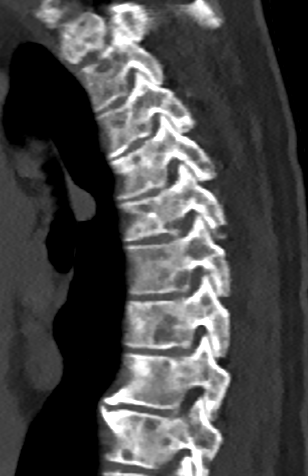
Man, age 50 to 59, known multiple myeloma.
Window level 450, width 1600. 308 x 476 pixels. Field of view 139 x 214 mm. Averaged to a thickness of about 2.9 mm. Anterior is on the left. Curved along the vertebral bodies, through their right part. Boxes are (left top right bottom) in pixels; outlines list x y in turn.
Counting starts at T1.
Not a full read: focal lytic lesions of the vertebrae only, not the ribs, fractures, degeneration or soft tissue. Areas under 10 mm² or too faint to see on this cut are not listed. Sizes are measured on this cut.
Spine CT, sagittal reformat, 40 keV virtual monoenergetic image; low-dose technique without contrast.
The image shows T1 to T11.
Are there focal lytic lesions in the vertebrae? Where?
Focal osteolytic lesion, 1.6 x 0.9 cm, outline (113 51 123 51 127 54 126 61 115 62 120 67 118 71 115 74 113 68 110 68 107 71 96 71 100 60 111 60 113 58 111 55).
Focal osteolytic lesion, 0.5 x 0.3 cm, at (113 120 123 127).
Focal osteolytic lesion, 0.8 x 0.5 cm, at (134 172 145 187).
Focal osteolytic lesion, 0.6 x 0.3 cm, at (139 204 151 211).
Focal osteolytic lesion, 0.9 x 0.4 cm, at (165 220 183 229).
Focal osteolytic lesion, 1.0 x 0.6 cm, seen as 2 separate areas, of which the first was measured, (170 271 190 288) and (158 271 168 282).
Focal osteolytic lesion, 1.4 x 1.0 cm, at (154 314 176 342).
Focal osteolytic lesion, 0.9 x 0.7 cm, at (158 387 177 404).
Focal osteolytic lesion, 0.5 x 0.3 cm, at (124 451 131 459).
Focal osteolytic lesion, 0.6 x 0.5 cm, at (145 419 157 429).